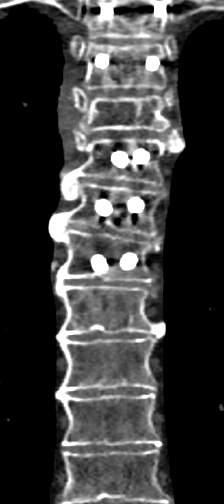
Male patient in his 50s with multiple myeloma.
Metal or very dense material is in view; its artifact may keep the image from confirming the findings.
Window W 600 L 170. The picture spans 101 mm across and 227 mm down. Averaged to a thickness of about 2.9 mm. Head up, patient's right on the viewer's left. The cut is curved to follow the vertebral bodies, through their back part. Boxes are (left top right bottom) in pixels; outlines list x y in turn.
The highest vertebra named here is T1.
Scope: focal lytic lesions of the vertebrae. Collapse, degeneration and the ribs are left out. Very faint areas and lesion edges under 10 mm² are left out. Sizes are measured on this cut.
Coronal reconstruction of a spine CT, conventional reconstruction; unenhanced low-dose dual-energy scan.
Levels shown: T1 to T10.
Findings:
[{"label": "focal osteolytic lesion", "size": "25 mm", "location": "(102 102 154 124)"},
{"label": "focal osteolytic lesion", "size": "6 mm", "location": "(75 302 87 312)"},
{"label": "focal osteolytic lesion", "size": "8 mm", "location": "(127 351 141 363)"},
{"label": "focal osteolytic lesion", "size": "13 mm", "location": "(75 466 102 484)"}]